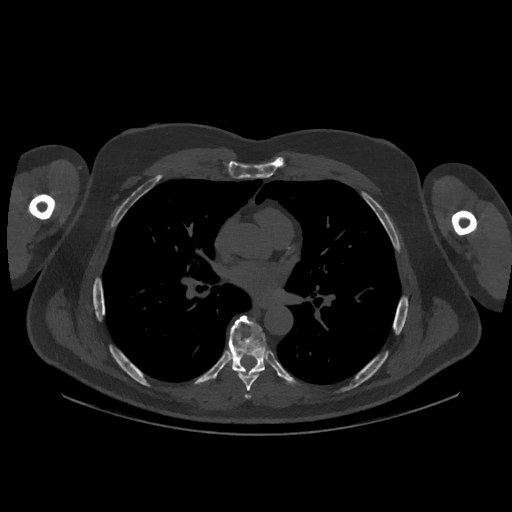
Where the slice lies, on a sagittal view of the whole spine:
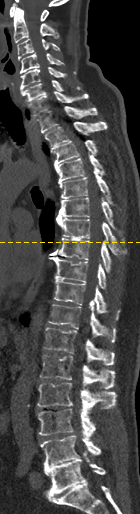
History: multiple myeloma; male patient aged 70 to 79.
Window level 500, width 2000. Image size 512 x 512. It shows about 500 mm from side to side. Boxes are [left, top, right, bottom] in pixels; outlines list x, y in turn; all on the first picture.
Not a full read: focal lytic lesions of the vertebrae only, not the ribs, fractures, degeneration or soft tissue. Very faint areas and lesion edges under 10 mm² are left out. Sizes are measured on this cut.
Top picture: CT, axial slice, full field of view, monoenergetic 40 keV image; low-dose, no contrast.
The slice cuts parts of T7 and T8.
The vertebra's cross-section is at [229, 316, 265, 373].
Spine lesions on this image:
1.8 x 1.5 cm lytic lesion, at [235, 323, 251, 340].
Summary: one lytic lesion.